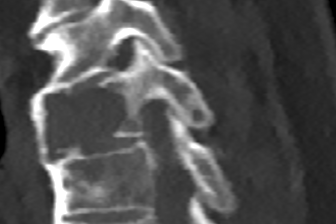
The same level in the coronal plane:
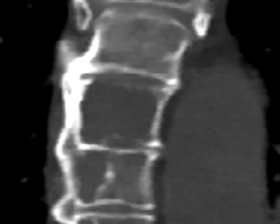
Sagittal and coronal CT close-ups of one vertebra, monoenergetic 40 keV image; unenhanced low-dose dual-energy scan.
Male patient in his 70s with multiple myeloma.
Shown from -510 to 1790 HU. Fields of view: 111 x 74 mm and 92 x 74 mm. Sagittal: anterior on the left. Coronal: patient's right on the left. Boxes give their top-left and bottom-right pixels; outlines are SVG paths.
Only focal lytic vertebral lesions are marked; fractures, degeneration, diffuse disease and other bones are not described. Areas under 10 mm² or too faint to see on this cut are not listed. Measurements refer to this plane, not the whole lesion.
Thoracic spine.
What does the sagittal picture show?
Osteolytic lesion, 1.0 x 0.4 cm, at x1=75 y1=48 x2=98 y2=71.
Osteolytic lesion, 2.9 x 1.9 cm, outline M94 88H111L124 100L126 117L110 132L115 140L86 145L80 142L50 145L47 140L54 124L48 113L47 98L89 92Z.
Osteolytic lesion, 1.1 x 0.8 cm, outline M96 160L103 165L100 176L91 183L84 179L76 181L72 175L78 163L92 164Z.
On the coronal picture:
Osteolytic lesion, 0.7 x 0.4 cm, at x1=130 y1=19 x2=147 y2=34.
Osteolytic lesion, 2.7 x 1.8 cm, outline M95 83L126 84L156 97L153 120L143 139L118 133L86 136L82 132L83 102Z.
Osteolytic lesion, 1.8 x 1.1 cm, outline M87 152H102L107 159L103 181L94 189V198L89 202L83 201L80 197V179L77 175L75 160V157Z.
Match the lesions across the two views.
The lesion at x1=46 y1=88 x2=126 y2=145 (sagittal) is the one at x1=82 y1=83 x2=156 y2=139 (coronal): 27 mm front to back, 25 mm side to side, 19 mm tall.
Sagittal x1=72 y1=160 x2=103 y2=183 matches coronal x1=75 y1=152 x2=107 y2=202; AP 10 mm, transverse 11 mm, craniocaudal 17 mm.